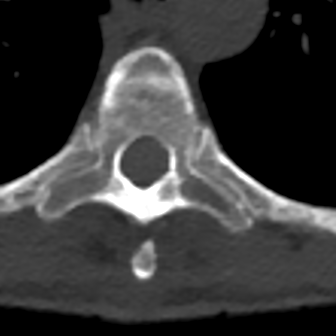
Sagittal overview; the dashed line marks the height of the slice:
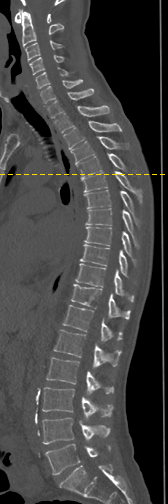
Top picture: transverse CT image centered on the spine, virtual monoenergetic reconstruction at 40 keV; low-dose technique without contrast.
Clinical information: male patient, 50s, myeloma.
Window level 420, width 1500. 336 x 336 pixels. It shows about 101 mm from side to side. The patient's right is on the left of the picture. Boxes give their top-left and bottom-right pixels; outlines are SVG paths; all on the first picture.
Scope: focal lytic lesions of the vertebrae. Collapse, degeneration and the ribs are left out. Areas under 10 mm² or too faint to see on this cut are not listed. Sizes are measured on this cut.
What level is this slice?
Levels in the slice: T4 and T5.
T5 lies at x1=35 y1=93 x2=250 y2=231.
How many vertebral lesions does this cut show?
No focal lytic lesion is marked on this image.